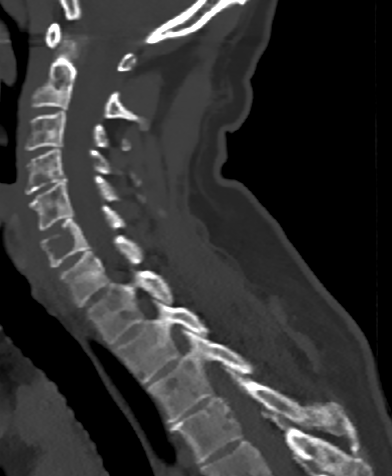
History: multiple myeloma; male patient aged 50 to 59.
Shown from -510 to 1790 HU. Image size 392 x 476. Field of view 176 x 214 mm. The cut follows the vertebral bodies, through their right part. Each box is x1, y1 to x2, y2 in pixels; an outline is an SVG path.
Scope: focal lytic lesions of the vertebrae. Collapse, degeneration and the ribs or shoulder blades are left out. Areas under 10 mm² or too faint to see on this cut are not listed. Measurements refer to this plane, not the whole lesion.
Spine CT, sagittal reformat, virtual monoenergetic reconstruction at 40 keV; low-dose technique without contrast.
Levels shown: C1 to T5.
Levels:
C1: x1=46 y1=23 x2=134 y2=69; C2: x1=33 y1=58 x2=136 y2=119; C3: x1=25 y1=111 x2=130 y2=150; C4: x1=27 y1=150 x2=108 y2=192; C5: x1=30 y1=176 x2=117 y2=230; C6: x1=42 y1=206 x2=123 y2=266; C7: x1=60 y1=237 x2=141 y2=306; T1: x1=88 y1=271 x2=171 y2=343; T2: x1=116 y1=304 x2=206 y2=382; T3: x1=148 y1=332 x2=251 y2=422; T4: x1=172 y1=377 x2=358 y2=462; T5: x1=201 y1=417 x2=373 y2=475
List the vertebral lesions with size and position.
5 x 3 mm osteolytic lesion, at x1=55 y1=78 x2=63 y2=88. 7 x 4 mm osteolytic lesion, at x1=33 y1=175 x2=48 y2=184. 14 x 10 mm osteolytic lesion, outline M63 229H69V233L74 243L67 253L56 258L49 246V239L55 238Z. Osteolytic lesion, 6 x 5 mm, at x1=166 y1=378 x2=177 y2=391. Osteolytic lesion, 5 x 3 mm, at x1=184 y1=361 x2=193 y2=368.
Total: five osteolytic lesions. Largest: 14 x 10 mm.